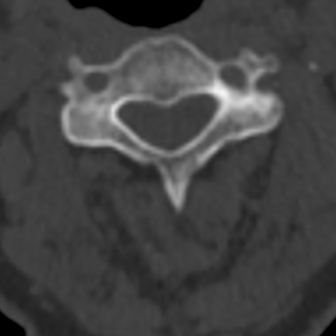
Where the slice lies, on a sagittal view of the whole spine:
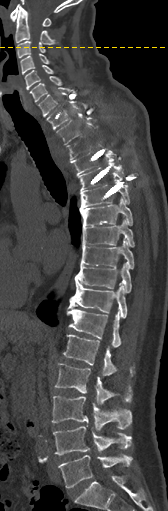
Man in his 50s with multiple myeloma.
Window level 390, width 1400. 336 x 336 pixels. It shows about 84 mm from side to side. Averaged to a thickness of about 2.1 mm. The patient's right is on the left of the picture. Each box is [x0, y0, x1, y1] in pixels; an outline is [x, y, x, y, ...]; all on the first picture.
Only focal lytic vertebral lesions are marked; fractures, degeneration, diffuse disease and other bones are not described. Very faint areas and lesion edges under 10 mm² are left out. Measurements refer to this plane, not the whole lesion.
Top picture: transverse CT image centered on the spine, conventional reconstruction; low-dose, no contrast.
The slice passes through C3.
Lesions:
No focal lytic lesion is marked on this image.